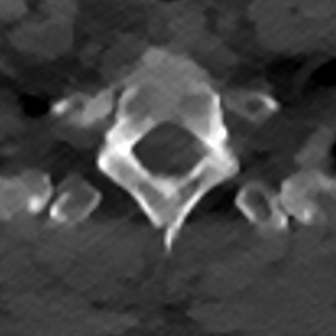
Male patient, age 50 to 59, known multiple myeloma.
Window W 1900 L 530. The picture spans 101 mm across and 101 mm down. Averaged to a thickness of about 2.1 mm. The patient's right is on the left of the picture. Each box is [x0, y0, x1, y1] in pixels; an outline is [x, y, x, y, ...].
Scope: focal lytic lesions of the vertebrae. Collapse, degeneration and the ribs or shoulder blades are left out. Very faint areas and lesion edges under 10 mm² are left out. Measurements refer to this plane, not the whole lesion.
Spine CT, axial close-up, 40 keV virtual monoenergetic image; low-dose technique without contrast.
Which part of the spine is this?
The slice lies in the thoracic spine.
The slice cuts parts of T1 and T2.
The vertebra's cross-section is at [99, 76, 238, 249].
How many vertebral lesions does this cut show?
Two lytic lesions.
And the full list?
Lytic lesion, 10 x 6 mm, outline [139, 89, 150, 90, 150, 109, 142, 120, 136, 120, 135, 113, 128, 107].
Lytic lesion, 9 x 7 mm, outline [198, 92, 206, 93, 209, 98, 203, 105, 202, 112, 193, 114, 181, 106, 181, 96, 194, 95].